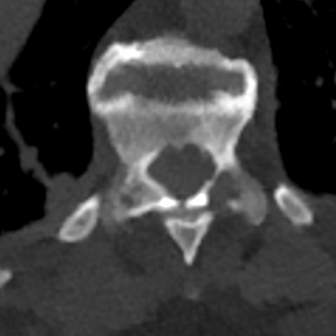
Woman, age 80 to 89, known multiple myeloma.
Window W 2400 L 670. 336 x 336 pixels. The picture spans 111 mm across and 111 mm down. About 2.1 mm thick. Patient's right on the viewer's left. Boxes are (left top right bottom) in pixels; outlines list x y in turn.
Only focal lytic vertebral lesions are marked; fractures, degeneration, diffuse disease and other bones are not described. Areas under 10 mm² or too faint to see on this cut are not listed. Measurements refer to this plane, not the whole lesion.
Spine CT, axial close-up, virtual monoenergetic reconstruction at 40 keV; non-contrast, dual-layer spectral CT.
Region: thoracic spine.
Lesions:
Focal lytic lesion, 4 by 3 mm, at (122 195 132 206). 14 by 9 mm focal lytic lesion, at (209 172 237 213).
Total: two focal lytic lesions. The largest measures 14 by 9 mm.